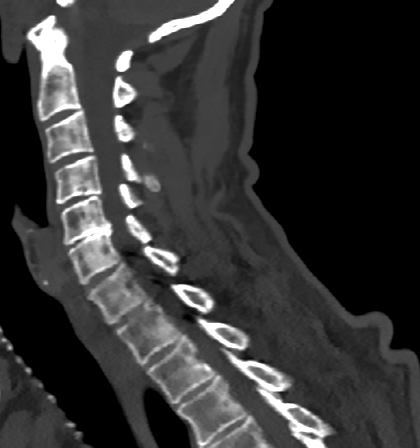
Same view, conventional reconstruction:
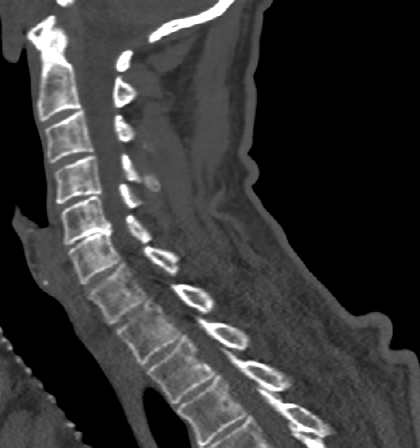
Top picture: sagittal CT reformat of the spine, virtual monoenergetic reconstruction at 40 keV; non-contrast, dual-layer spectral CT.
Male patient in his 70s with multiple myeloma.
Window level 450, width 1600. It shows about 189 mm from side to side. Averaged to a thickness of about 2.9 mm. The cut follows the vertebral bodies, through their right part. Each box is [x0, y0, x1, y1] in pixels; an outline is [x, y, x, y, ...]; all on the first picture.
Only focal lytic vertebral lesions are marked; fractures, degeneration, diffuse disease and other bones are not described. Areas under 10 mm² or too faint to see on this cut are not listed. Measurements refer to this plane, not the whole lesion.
The image shows C1 to T5.
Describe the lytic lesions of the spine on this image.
6 mm osteolytic lesion, at [46, 80, 53, 92].
7 mm osteolytic lesion, at [67, 212, 77, 225].
10 mm osteolytic lesion, at [78, 254, 89, 275].
5 mm osteolytic lesion, at [107, 306, 117, 314].
6 mm osteolytic lesion, at [126, 281, 134, 293].